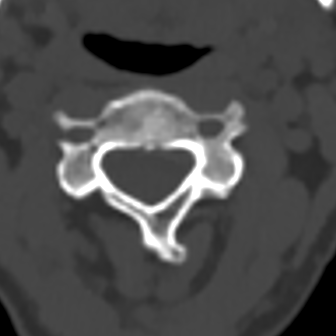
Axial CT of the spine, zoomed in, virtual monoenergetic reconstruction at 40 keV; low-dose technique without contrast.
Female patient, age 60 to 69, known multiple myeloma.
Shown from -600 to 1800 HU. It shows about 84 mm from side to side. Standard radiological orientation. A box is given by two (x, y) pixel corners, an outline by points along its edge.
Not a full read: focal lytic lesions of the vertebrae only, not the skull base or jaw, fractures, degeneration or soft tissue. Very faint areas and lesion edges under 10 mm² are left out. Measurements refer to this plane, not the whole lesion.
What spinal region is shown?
The slice lies in the cervical spine.
Level: C3.
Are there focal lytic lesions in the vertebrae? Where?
No focal lytic lesion is marked on this image.